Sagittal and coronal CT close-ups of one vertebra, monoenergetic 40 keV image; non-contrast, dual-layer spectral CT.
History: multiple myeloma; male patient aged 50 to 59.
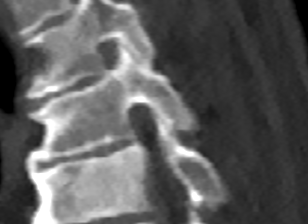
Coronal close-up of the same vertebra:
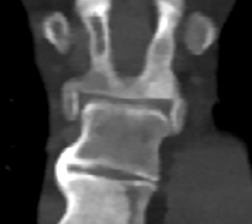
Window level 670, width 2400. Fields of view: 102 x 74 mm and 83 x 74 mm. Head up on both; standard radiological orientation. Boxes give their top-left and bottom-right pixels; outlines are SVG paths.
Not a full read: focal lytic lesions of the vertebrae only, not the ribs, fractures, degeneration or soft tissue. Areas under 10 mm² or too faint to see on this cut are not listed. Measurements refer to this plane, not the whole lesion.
The pictures show the thoracic spine.
The pictures are centered on T4. Also in view: T2, T3 and T5.
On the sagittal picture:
No lytic lesion is recorded on this cut.
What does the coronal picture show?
8 x 3 mm osteolytic lesion, at x1=127 y1=190 x2=137 y2=212.